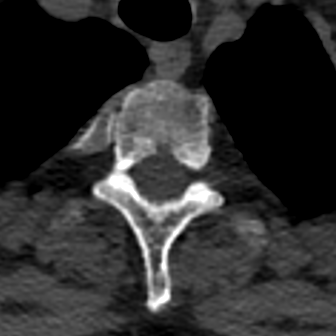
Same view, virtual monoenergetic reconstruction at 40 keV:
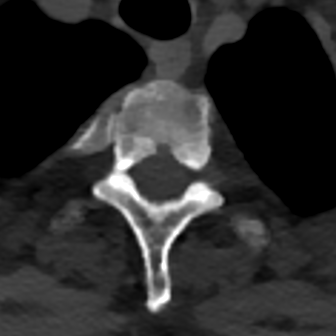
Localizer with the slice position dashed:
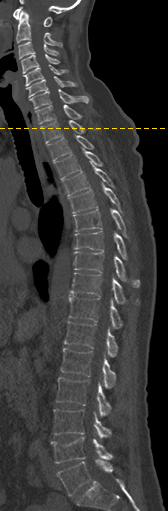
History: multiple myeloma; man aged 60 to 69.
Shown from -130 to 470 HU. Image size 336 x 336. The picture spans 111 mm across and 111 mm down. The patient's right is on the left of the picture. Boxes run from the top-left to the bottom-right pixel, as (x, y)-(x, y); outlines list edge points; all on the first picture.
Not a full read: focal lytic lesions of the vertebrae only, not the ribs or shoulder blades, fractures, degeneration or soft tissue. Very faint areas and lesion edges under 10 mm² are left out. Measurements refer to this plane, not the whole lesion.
Top picture: axial CT of the spine, zoomed in, monoenergetic 80 keV image; low-dose, no contrast.
Levels in the slice: T2 and T3.
Lesions:
No lytic lesion was outlined on this cut.